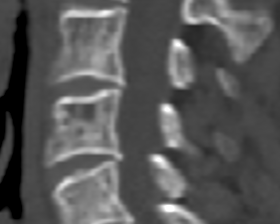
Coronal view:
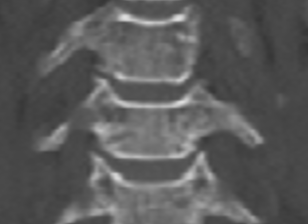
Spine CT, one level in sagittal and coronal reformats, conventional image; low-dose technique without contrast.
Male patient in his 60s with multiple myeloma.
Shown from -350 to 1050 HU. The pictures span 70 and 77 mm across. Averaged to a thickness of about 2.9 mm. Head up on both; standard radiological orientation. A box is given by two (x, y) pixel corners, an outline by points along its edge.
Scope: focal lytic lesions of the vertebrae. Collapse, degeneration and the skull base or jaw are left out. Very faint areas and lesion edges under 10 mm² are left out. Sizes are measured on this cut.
The pictures show the cervical spine.
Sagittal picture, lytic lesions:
0.7 x 0.4 cm focal osteolytic lesion, at (68, 104)-(94, 120).
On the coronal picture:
Focal osteolytic lesion, 0.7 x 0.4 cm, at (99, 106)-(127, 121). Focal osteolytic lesion, 0.5 x 0.3 cm, at (99, 175)-(113, 195).
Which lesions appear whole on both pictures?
Sagittal (68, 104)-(94, 120) matches coronal (99, 106)-(127, 121); AP 7 mm, transverse 7 mm, craniocaudal 4 mm.